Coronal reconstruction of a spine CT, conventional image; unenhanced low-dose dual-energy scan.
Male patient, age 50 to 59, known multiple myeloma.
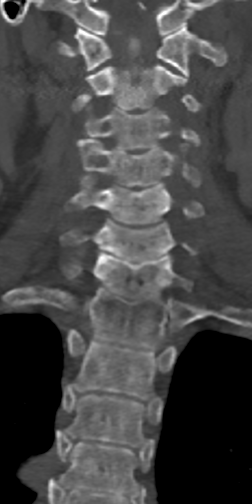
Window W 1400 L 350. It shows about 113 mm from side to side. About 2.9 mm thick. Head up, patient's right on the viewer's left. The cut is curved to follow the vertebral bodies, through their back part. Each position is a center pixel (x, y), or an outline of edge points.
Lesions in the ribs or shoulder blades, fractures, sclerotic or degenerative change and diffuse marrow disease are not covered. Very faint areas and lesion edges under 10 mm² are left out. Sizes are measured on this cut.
Levels shown: C1 to T5.
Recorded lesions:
4 mm osteolytic lesion, at center (105, 126). Osteolytic lesion, 8 mm, at center (98, 161). Osteolytic lesion, 7 mm, at center (108, 305). Osteolytic lesion, 16 mm, at center (145, 311); mean about 40 HU. Osteolytic lesion, 9 mm, at center (91, 369). 8 mm osteolytic lesion, at center (88, 416).
Total: six osteolytic lesions. Largest: 16 mm.